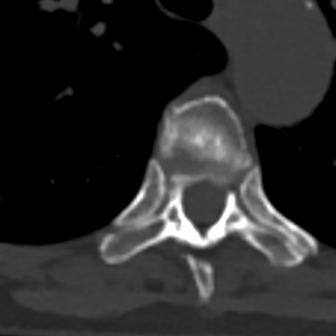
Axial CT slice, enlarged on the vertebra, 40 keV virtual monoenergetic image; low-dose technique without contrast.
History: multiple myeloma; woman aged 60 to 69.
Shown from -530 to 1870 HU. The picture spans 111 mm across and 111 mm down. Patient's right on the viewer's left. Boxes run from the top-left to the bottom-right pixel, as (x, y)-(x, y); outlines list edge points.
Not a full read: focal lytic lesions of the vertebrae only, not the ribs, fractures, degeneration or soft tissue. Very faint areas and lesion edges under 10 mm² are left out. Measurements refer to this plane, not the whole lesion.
The slice lies in the thoracic spine.
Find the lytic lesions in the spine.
No lytic lesion is recorded on this cut.